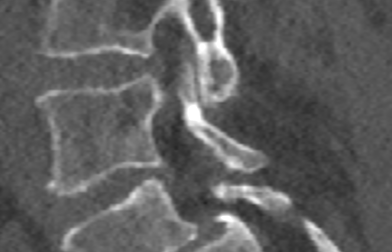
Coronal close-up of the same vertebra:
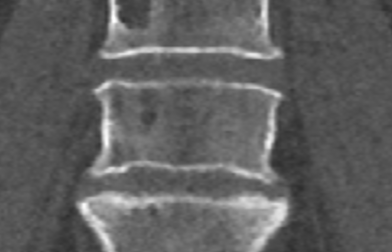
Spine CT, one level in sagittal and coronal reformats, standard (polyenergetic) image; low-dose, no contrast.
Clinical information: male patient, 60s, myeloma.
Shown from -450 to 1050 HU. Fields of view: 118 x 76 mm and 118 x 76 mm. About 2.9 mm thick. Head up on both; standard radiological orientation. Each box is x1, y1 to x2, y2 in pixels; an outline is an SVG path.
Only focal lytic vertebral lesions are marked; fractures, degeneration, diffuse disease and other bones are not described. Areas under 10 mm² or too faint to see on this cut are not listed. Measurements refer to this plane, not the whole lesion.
Region: lumbar spine.
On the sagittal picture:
Partly shown focal lytic lesion, in 2 parts, x1=113 y1=0 x2=163 y2=30 and x1=191 y1=0 x2=213 y2=35; attenuation near -20 HU. Focal lytic lesion, 9 x 5 mm, in 2 parts (size of the first), x1=123 y1=90 x2=148 y2=108 and x1=116 y1=110 x2=135 y2=132.
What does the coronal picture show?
Focal lytic lesion, partly shown, at x1=118 y1=0 x2=146 y2=27; attenuation near -40 HU. 12 x 5 mm focal lytic lesion, in 2 parts (size of the first), x1=140 y1=89 x2=156 y2=130 and x1=110 y1=89 x2=123 y2=110; attenuation near -20 HU. Focal lytic lesion, 6 x 4 mm, at x1=176 y1=106 x2=195 y2=118.